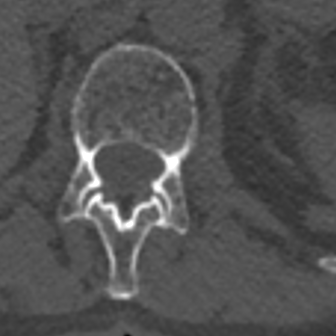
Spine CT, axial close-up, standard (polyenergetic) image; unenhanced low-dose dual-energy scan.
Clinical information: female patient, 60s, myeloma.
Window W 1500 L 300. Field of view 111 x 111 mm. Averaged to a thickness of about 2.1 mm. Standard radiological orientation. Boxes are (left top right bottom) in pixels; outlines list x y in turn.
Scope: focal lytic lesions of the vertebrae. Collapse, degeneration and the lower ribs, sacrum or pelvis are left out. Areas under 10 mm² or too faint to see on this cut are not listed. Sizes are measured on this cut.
The slice lies in the thoracic and lumbar spine.
The slice cuts parts of T12 and L1.
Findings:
| Finding | Size | Location |
|---|---|---|
| focal lytic lesion | 7 mm | (88 110 98 130) |
| focal lytic lesion | 8 mm | (162 75 182 94) |